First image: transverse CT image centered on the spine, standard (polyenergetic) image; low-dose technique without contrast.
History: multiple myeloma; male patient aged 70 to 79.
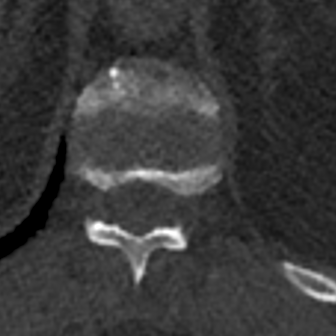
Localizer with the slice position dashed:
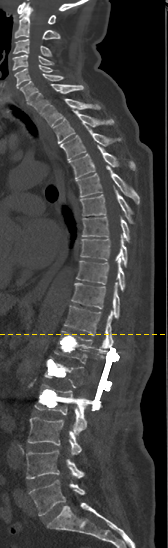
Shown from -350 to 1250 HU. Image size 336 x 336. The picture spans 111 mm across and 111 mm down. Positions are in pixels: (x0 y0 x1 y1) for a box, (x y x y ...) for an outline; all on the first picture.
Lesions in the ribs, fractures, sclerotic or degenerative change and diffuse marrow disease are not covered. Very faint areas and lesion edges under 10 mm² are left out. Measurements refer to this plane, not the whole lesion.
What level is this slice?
The slice cuts parts of T11 and T12.
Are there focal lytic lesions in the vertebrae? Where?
No focal lytic lesion is marked on this image.